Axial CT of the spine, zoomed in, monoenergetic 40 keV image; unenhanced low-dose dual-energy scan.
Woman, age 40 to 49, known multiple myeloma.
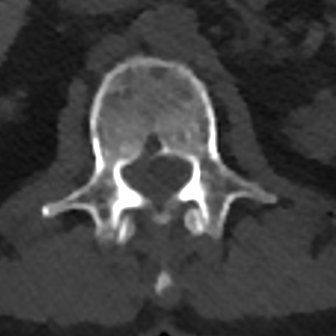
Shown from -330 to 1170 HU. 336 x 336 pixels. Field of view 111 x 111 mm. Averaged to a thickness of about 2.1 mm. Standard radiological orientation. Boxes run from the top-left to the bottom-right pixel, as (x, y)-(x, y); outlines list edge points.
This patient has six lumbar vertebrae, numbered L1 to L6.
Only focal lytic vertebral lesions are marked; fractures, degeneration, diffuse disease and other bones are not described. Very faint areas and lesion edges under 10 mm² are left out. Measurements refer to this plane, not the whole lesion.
Lumbar spine.
Recorded lesions:
0.9 x 0.6 cm focal lytic lesion, at (141, 132)-(160, 158). Focal lytic lesion, 0.6 x 0.4 cm, at (149, 67)-(166, 80).
Total: two focal lytic lesions. The largest measures 0.9 x 0.6 cm.